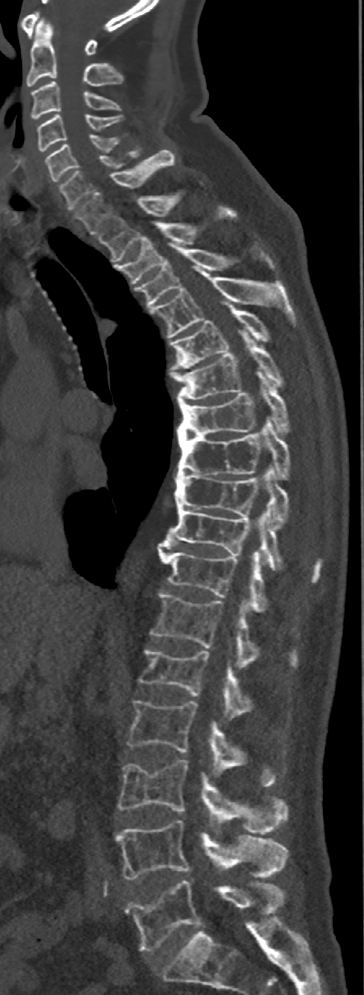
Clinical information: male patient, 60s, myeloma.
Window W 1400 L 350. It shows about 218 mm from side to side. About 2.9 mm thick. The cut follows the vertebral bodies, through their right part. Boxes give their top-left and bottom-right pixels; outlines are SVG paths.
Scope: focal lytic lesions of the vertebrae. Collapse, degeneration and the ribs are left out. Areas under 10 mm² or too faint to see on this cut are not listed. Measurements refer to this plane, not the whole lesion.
Spine CT, sagittal reformat, standard (polyenergetic) image; low-dose technique without contrast.
Vertebrae in view: C1 to L5.
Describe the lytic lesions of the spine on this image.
- 12 by 6 mm lytic lesion, at x1=35 y1=49 x2=49 y2=65.
- 9 by 4 mm lytic lesion, in 2 parts (size of the first), x1=52 y1=125 x2=62 y2=136 and x1=42 y1=128 x2=48 y2=133.
- 6 by 4 mm lytic lesion, at x1=97 y1=206 x2=104 y2=213.
- 9 by 5 mm lytic lesion, at x1=104 y1=230 x2=115 y2=240.
- 6 by 3 mm lytic lesion, at x1=162 y1=274 x2=170 y2=281.
- 12 by 6 mm lytic lesion, at x1=175 y1=304 x2=186 y2=323.
- 10 by 6 mm lytic lesion, at x1=195 y1=335 x2=205 y2=350.
- 10 by 5 mm lytic lesion, at x1=213 y1=366 x2=221 y2=382.
- 28 by 12 mm lytic lesion, outline M241 403L244 407L243 412L236 413L233 417V422L229 426H218L214 418L211 420V425H202L200 423V416L208 412L214 415L218 409L225 407H229L233 411H236L237 409L234 406L235 404Z.
- 36 by 17 mm lytic lesion, outline M239 442H246L252 447L249 451L251 455L248 461L250 467L247 469L231 465L228 459L223 460L224 470L211 466L199 467L195 460V454L203 444L210 445L211 449H214L216 445H221L225 455L228 456L229 445Z.
- 22 by 15 mm lytic lesion, in 3 parts (size of the first), outline M193 480H205L209 483L220 484V497L217 502L212 504H199L189 501L191 496L188 493V489Z, x1=231 y1=485 x2=252 y2=505 and x1=227 y1=486 x2=231 y2=496.
- 19 by 12 mm lytic lesion, in 3 parts (size of the first), x1=203 y1=518 x2=226 y2=540, x1=187 y1=516 x2=197 y2=538 and x1=226 y1=525 x2=232 y2=530.
- 18 by 11 mm lytic lesion, in 2 parts (size of the first), x1=198 y1=562 x2=226 y2=580 and x1=178 y1=558 x2=193 y2=580.
- 6 by 5 mm lytic lesion, at x1=207 y1=608 x2=216 y2=615.
- 18 by 8 mm lytic lesion, at x1=144 y1=658 x2=166 y2=679.
- 12 by 5 mm lytic lesion, at x1=188 y1=662 x2=200 y2=677.
- 13 by 5 mm lytic lesion, at x1=143 y1=718 x2=151 y2=739.
- 14 by 9 mm lytic lesion, at x1=169 y1=710 x2=184 y2=732.
- 7 by 6 mm lytic lesion, in 4 parts (size of the first), x1=147 y1=789 x2=158 y2=799, x1=136 y1=789 x2=143 y2=799, x1=158 y1=778 x2=166 y2=788 and x1=128 y1=772 x2=135 y2=779.
- 21 by 14 mm lytic lesion, in 4 parts (size of the first), outline M161 832L164 835V839L168 845V860L166 863L156 861L162 855L156 848H153L148 843L146 846H144L141 843L145 840L148 842L150 841L148 834L153 835Z, x1=126 y1=841 x2=138 y2=870, x1=172 y1=829 x2=178 y2=839 and x1=143 y1=857 x2=148 y2=864.
- 20 by 15 mm lytic lesion, in 2 parts (size of the first), x1=165 y1=888 x2=190 y2=919 and x1=143 y1=916 x2=156 y2=927.